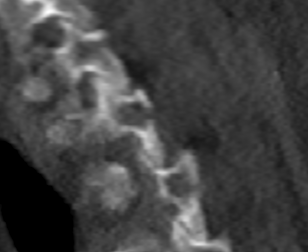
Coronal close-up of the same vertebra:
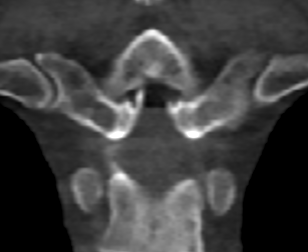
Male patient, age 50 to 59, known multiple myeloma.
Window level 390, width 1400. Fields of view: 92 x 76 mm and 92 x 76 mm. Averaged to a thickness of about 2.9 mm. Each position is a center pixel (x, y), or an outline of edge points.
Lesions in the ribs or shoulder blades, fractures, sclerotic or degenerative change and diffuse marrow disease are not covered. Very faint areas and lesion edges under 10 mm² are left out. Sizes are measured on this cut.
Sagittal and coronal CT close-ups of one vertebra, conventional image; non-contrast, dual-layer spectral CT.
Cervical and thoracic spine.
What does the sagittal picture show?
- Focal osteolytic lesion, 7 mm, at center (132, 113).
- Focal osteolytic lesion, 6 mm, at center (176, 185).
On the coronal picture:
Focal osteolytic lesion, 7 mm, at center (103, 114).
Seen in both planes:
Sagittal center (132, 113) matches coronal center (103, 114); AP 7 mm, transverse 6 mm, craniocaudal 6 mm.